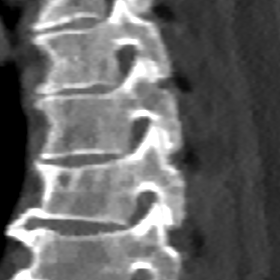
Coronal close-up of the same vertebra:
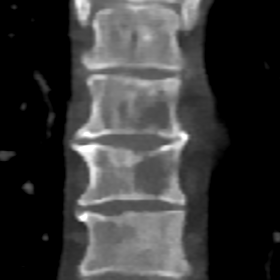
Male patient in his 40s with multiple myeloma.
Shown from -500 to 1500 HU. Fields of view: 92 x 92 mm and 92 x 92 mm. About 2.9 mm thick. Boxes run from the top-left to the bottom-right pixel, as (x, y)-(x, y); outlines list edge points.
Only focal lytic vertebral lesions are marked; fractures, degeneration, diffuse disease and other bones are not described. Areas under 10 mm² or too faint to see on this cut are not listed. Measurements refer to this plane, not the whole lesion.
Sagittal and coronal CT close-ups of one vertebra, monoenergetic 40 keV image; low-dose, no contrast.
Thoracic spine.
Centered on T6. Also in view: T4, T5, T7 and T8.
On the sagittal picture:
11 mm lytic lesion, at (63, 127)-(96, 147).
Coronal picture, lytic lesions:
10 mm lytic lesion, at (154, 25)-(169, 51).
13 mm lytic lesion, at (134, 102)-(169, 131).
13 mm lytic lesion, at (134, 155)-(169, 195).